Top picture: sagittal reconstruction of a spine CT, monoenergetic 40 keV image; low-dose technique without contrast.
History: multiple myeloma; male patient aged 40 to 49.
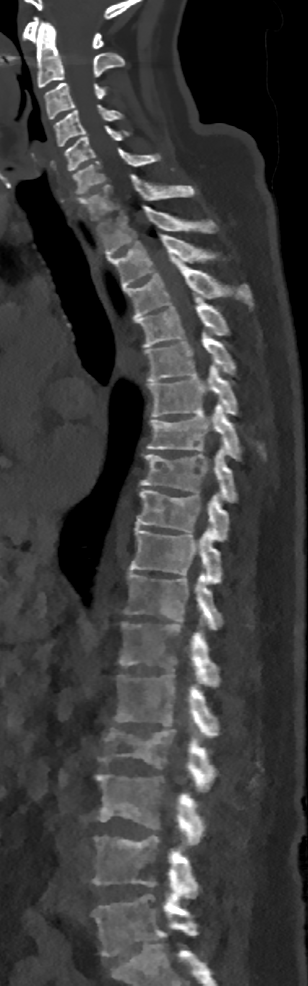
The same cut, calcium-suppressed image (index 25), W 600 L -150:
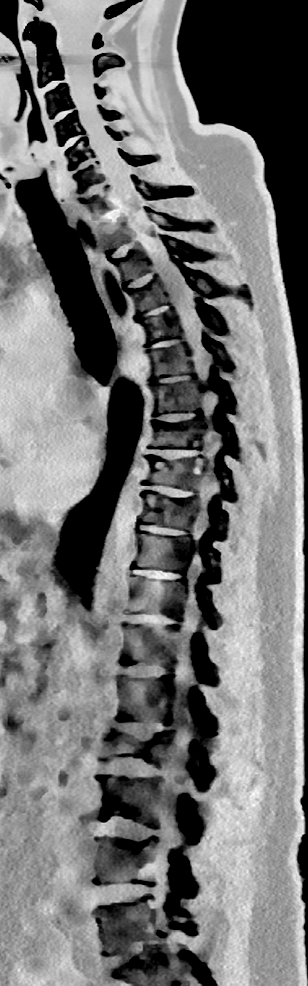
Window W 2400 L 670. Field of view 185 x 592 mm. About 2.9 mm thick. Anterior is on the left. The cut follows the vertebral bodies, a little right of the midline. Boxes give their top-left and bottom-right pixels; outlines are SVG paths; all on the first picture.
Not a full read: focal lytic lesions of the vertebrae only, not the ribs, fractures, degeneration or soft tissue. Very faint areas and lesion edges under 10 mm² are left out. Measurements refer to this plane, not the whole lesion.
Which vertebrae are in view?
Vertebrae in view: C1 to L5.
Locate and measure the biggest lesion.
15 mm focal osteolytic lesion, at x1=163 y1=498 x2=172 y2=522.
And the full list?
- 5 mm focal osteolytic lesion, at x1=78 y1=142 x2=82 y2=148.
- 5 mm focal osteolytic lesion, at x1=154 y1=330 x2=160 y2=335.
- 5 mm focal osteolytic lesion, at x1=193 y1=468 x2=199 y2=473.
- 6 mm focal osteolytic lesion, at x1=148 y1=498 x2=155 y2=506.
- 15 mm focal osteolytic lesion, at x1=163 y1=498 x2=172 y2=522.
- 10 mm focal osteolytic lesion, at x1=131 y1=600 x2=147 y2=611.
- 11 mm focal osteolytic lesion, at x1=141 y1=582 x2=159 y2=590.
- 10 mm focal osteolytic lesion, at x1=155 y1=699 x2=166 y2=711.
- 11 mm focal osteolytic lesion, at x1=116 y1=741 x2=133 y2=753.
- 11 mm focal osteolytic lesion, at x1=138 y1=864 x2=153 y2=878.
- 6 mm focal osteolytic lesion, at x1=146 y1=924 x2=153 y2=931.